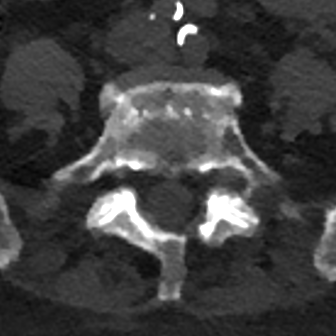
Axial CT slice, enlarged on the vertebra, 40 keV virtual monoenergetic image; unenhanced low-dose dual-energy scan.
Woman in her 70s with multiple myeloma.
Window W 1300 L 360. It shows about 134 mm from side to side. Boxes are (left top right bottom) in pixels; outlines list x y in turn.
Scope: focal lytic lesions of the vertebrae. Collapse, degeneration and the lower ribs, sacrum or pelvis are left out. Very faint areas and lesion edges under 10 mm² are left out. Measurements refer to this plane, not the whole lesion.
Region: lumbar spine.
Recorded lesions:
- Focal osteolytic lesion, 11 mm, at (224 131 244 155).